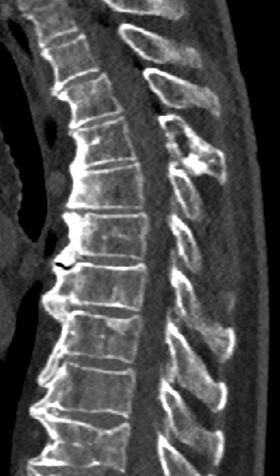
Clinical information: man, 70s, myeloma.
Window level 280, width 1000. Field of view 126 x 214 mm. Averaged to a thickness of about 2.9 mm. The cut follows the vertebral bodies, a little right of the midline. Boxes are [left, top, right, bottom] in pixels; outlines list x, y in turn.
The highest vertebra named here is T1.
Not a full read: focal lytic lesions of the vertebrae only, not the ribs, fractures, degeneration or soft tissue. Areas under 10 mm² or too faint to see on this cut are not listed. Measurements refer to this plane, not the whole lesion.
Spine CT, sagittal reformat, conventional image; low-dose technique without contrast.
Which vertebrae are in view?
Levels shown: T1 to T10.
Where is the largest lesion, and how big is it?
16 mm focal osteolytic lesion, at [71, 370, 85, 404]; about 50 HU inside.
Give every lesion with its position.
- 5 mm focal osteolytic lesion, at [113, 186, 120, 197].
- 5 mm focal osteolytic lesion, at [124, 331, 133, 340].
- 16 mm focal osteolytic lesion, at [71, 370, 85, 404]; about 50 HU inside.